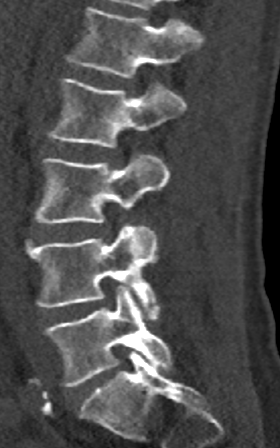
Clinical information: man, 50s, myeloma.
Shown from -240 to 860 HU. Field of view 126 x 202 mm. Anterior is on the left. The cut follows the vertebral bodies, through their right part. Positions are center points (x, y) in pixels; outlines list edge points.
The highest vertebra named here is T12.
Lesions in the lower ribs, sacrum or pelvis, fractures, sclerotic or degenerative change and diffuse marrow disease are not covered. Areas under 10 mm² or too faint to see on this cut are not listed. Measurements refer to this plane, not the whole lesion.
Sagittal CT reformat of the spine, conventional reconstruction; low-dose, no contrast.
Vertebrae in view: T12 to L5.
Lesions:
- 8 by 6 mm focal lytic lesion, at center (94, 113).